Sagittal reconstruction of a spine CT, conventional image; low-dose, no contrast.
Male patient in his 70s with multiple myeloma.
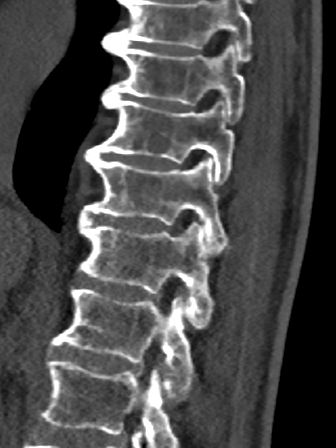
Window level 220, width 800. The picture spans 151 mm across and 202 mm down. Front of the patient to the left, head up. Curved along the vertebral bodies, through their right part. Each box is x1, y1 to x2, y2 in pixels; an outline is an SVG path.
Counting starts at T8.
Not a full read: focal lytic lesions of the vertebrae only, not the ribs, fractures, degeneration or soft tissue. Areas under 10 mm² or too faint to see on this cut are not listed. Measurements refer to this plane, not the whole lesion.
Vertebrae in view: T8 to L3.
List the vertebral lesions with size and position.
Osteolytic lesion, 11 x 9 mm, at x1=147 y1=132 x2=169 y2=152.
Total: one osteolytic lesion.